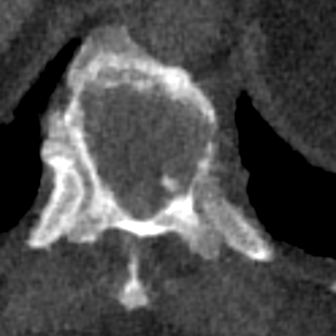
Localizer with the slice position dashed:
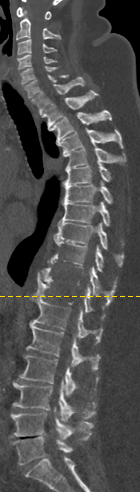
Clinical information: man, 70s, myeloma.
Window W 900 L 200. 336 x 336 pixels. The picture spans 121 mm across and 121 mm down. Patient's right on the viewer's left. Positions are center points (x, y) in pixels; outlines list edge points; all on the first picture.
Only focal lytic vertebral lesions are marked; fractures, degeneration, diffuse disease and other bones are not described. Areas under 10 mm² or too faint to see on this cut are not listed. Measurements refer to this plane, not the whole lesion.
Top picture: axial CT slice, enlarged on the vertebra, monoenergetic 80 keV image; non-contrast, dual-layer spectral CT.
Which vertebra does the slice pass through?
Levels in the slice: T10, T11 and T12.
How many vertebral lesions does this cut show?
One focal lytic lesion.
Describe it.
38 by 30 mm focal lytic lesion, in 2 parts (size of the first), outline (105, 88) (120, 107) (132, 112) (129, 137) (136, 125) (149, 133) (153, 125) (156, 137) (166, 129) (174, 129) (180, 137) (183, 149) (162, 165) (160, 177) (149, 171) (119, 171) (107, 181) (101, 177) (103, 160) (92, 151) (84, 125) (100, 129) (100, 95) and center (89, 105).